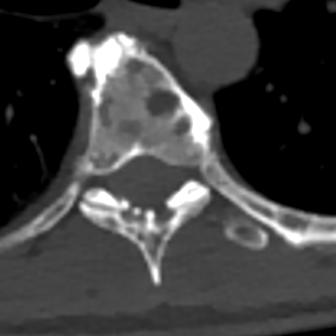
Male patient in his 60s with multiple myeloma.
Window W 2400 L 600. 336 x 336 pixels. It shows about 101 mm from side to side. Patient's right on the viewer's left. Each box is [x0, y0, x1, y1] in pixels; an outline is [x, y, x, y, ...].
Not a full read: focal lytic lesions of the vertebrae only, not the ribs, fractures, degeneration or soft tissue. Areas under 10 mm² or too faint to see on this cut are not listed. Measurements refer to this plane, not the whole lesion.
Transverse CT image centered on the spine, virtual monoenergetic reconstruction at 40 keV; unenhanced low-dose dual-energy scan.
The slice lies in the thoracic spine.
Vertebra: [70, 35, 209, 280].
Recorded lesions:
- 8 mm focal lytic lesion, at [99, 98, 111, 125].
- 10 mm focal lytic lesion, at [145, 90, 176, 115].
- 6 mm focal lytic lesion, at [174, 120, 189, 135].